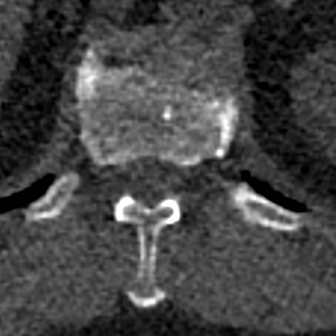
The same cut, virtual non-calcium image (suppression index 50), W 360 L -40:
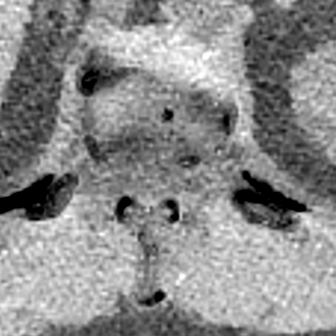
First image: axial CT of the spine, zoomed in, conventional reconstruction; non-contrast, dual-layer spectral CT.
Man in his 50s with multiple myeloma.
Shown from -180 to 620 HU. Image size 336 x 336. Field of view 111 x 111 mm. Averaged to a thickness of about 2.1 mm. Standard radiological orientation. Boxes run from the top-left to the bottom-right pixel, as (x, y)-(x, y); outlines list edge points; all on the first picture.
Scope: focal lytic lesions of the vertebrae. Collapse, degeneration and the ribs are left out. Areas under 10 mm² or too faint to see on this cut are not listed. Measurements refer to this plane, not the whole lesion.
The slice lies in the thoracic spine.
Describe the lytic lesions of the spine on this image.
No lytic lesion was outlined on this cut.